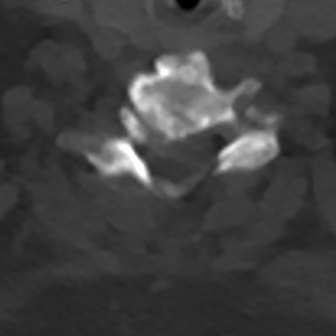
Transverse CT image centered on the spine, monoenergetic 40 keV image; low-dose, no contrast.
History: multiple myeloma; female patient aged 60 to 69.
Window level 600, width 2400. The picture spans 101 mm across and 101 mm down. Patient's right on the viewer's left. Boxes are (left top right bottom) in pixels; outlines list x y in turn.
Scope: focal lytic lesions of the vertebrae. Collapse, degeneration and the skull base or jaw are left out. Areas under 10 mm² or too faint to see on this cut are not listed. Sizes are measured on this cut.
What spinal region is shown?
Region: cervical spine.
The slice cuts parts of C6 and C7.
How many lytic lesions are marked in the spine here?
No lytic lesion is recorded on this cut.